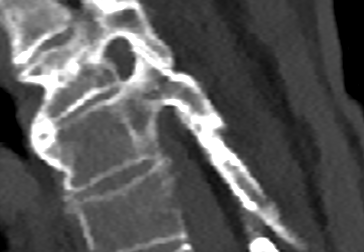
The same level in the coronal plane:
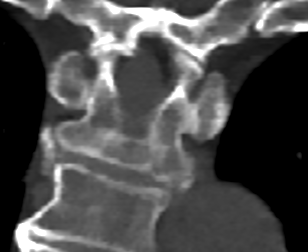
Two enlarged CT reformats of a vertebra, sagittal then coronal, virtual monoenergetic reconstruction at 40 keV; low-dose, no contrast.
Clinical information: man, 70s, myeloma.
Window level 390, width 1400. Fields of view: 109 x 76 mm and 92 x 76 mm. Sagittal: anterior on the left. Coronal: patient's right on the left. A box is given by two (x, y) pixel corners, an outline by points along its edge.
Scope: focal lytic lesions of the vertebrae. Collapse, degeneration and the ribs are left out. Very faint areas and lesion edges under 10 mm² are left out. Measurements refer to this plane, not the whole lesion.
Region: thoracic spine.
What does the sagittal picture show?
Osteolytic lesion, 0.7 x 0.6 cm, at (130, 108)-(148, 129).
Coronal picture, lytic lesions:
0.8 x 0.6 cm osteolytic lesion, at (90, 108)-(112, 127).
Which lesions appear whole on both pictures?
Sagittal (130, 108)-(148, 129) matches coronal (90, 108)-(112, 127); AP 6 mm, transverse 7 mm, craniocaudal 6 mm.